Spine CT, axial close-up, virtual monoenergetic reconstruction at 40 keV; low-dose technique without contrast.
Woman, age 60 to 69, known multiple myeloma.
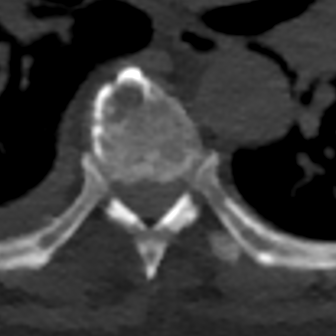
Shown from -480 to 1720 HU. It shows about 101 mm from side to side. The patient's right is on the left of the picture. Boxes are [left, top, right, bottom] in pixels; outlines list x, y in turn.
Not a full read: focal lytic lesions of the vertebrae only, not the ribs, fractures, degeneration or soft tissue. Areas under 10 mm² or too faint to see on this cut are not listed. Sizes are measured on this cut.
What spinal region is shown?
Thoracic spine.
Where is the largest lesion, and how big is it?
- 12 mm lytic lesion, at [111, 87, 143, 122].